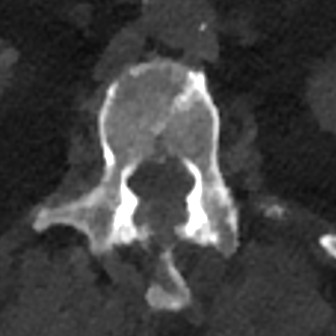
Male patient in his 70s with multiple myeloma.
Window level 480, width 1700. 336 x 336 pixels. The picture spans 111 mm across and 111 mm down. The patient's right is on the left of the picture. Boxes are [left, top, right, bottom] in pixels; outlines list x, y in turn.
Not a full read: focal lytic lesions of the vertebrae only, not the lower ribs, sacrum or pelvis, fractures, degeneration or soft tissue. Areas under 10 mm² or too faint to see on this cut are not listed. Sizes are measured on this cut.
Transverse CT image centered on the spine, virtual monoenergetic reconstruction at 40 keV; low-dose, no contrast.
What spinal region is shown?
Thoracic and lumbar spine.
The slice cuts parts of T12 and L1.
L1 lies at [33, 60, 283, 254].
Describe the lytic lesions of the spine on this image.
- 6 mm lytic lesion, at [157, 273, 173, 290].